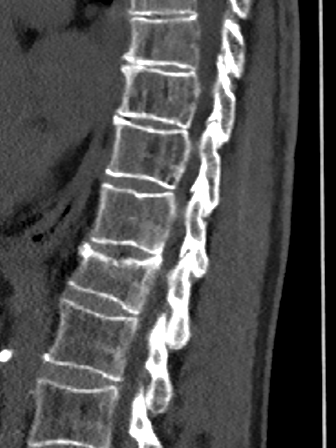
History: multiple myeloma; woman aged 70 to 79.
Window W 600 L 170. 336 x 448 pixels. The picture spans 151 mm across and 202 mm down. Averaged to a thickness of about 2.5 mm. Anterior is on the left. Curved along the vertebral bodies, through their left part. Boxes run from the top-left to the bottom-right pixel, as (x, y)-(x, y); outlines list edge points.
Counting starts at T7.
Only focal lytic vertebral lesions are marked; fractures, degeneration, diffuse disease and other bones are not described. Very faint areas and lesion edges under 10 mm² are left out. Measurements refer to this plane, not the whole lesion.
Sagittal CT reformat of the spine, monoenergetic 80 keV image; unenhanced low-dose dual-energy scan.
Vertebrae in view: T7 to L2.
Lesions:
- Osteolytic lesion, 12 by 4 mm, at (144, 32)-(152, 57).
- Osteolytic lesion, 10 by 4 mm, at (144, 91)-(154, 112).
- Osteolytic lesion, 6 by 2 mm, at (162, 85)-(167, 97).
- Osteolytic lesion, 9 by 5 mm, at (148, 136)-(159, 153).
- Osteolytic lesion, 6 by 3 mm, at (160, 168)-(167, 179).
- Osteolytic lesion, 5 by 3 mm, at (166, 141)-(172, 151).
- Osteolytic lesion, 12 by 4 mm, at (175, 137)-(183, 163).
- Osteolytic lesion, 10 by 4 mm, at (52, 396)-(61, 417).
- Osteolytic lesion, 7 by 5 mm, at (80, 402)-(92, 413).